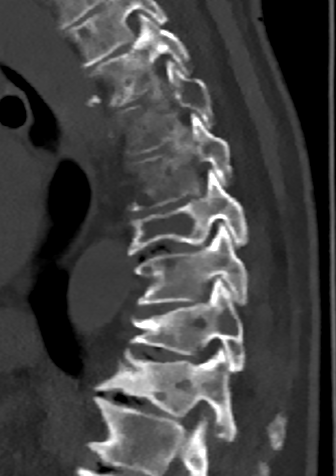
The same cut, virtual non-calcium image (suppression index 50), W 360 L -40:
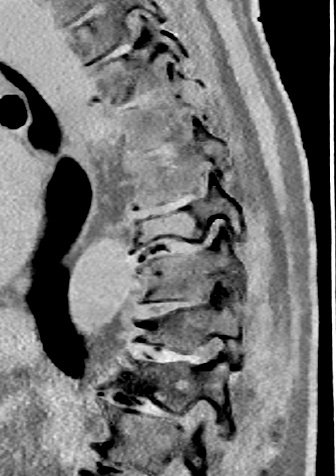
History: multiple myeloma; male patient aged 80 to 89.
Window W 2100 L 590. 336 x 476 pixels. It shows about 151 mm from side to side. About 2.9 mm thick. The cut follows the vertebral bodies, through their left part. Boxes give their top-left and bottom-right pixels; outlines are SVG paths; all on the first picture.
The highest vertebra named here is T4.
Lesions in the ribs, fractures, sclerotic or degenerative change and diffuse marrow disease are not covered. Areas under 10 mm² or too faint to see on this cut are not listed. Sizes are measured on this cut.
Top picture: sagittal reconstruction of a spine CT, monoenergetic 40 keV image; unenhanced low-dose dual-energy scan.
Levels shown: T4 to L1.
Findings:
- Osteolytic lesion, 7 mm, at x1=78 y1=27 x2=92 y2=36.
- Osteolytic lesion, 8 mm, at x1=143 y1=134 x2=160 y2=143.
- Osteolytic lesion, 12 mm, at x1=182 y1=82 x2=203 y2=104.
- Osteolytic lesion, 7 mm, at x1=139 y1=195 x2=153 y2=205.
- Osteolytic lesion, 24 mm, at x1=143 y1=214 x2=192 y2=239.
- Osteolytic lesion, 6 mm, at x1=165 y1=259 x2=174 y2=269.
- Osteolytic lesion, 6 mm, at x1=192 y1=318 x2=205 y2=328.
- Osteolytic lesion, 5 mm, at x1=156 y1=393 x2=165 y2=399.
- Osteolytic lesion, 7 mm, at x1=175 y1=381 x2=190 y2=390.